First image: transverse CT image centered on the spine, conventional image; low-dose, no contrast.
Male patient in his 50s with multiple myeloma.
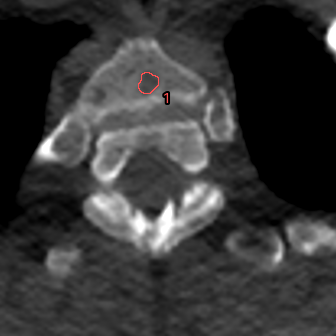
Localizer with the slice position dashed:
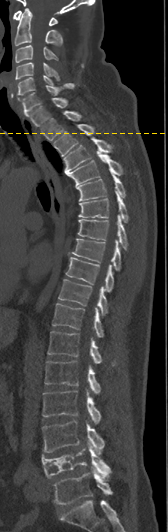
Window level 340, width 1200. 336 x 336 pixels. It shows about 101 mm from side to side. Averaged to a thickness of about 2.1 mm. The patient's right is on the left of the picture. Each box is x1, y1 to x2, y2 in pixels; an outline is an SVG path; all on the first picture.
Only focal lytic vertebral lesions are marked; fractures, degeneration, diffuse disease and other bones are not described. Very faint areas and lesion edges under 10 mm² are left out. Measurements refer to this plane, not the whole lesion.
The slice cuts parts of T1, T2 and T3.
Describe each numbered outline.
1. Lytic lesion, 6 x 5 mm, at x1=139 y1=73 x2=157 y2=92.